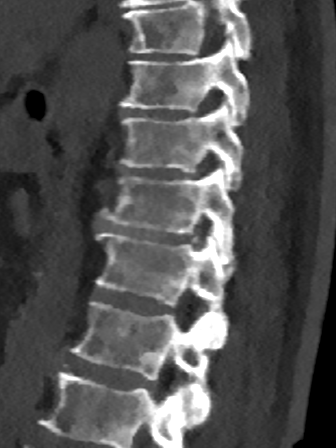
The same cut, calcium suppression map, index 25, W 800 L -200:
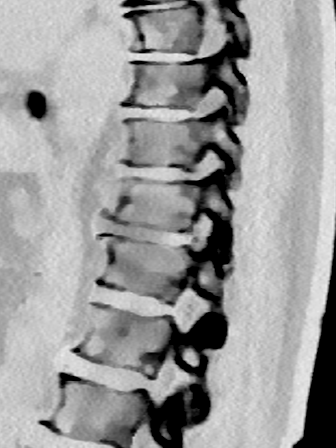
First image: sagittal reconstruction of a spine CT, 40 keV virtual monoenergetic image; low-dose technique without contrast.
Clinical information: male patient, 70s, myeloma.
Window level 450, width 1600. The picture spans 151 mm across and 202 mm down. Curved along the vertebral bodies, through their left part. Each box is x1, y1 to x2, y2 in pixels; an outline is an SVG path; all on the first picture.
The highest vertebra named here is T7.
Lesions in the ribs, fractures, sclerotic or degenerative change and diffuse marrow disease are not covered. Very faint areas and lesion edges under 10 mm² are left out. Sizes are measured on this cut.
The image shows T7 to L2.
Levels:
T7: x1=122 y1=0 x2=237 y2=6; T8: x1=124 y1=0 x2=251 y2=58; T9: x1=120 y1=41 x2=249 y2=124; T10: x1=122 y1=104 x2=242 y2=188; T11: x1=102 y1=169 x2=234 y2=263; T12: x1=96 y1=233 x2=231 y2=347; L1: x1=72 y1=302 x2=212 y2=427; L2: x1=40 y1=374 x2=185 y2=447
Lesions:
| Finding | Size | Location |
|---|---|---|
| focal lytic lesion | 14 x 9 mm | x1=141 y1=21 x2=164 y2=47 |
| focal lytic lesion | 11 x 5 mm | x1=159 y1=72 x2=175 y2=92 |
| focal lytic lesion | 6 x 3 mm | x1=131 y1=187 x2=144 y2=194 |
| focal lytic lesion | 6 x 4 mm | x1=117 y1=243 x2=128 y2=251 |
| focal lytic lesion | 8 x 6 mm | x1=87 y1=337 x2=102 y2=354 |
| focal lytic lesion | 8 x 6 mm | x1=57 y1=417 x2=70 y2=431 |